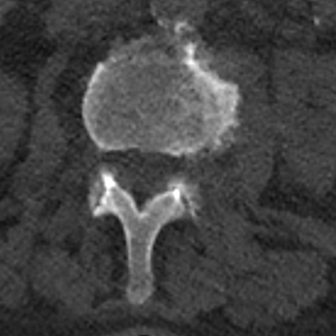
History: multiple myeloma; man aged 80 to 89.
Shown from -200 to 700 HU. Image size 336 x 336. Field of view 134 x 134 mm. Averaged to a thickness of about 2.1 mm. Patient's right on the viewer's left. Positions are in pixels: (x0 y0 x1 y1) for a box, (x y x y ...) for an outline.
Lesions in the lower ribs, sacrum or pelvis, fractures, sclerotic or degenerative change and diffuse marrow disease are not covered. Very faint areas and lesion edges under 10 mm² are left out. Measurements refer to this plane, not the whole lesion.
Spine CT, axial close-up, virtual monoenergetic reconstruction at 80 keV; low-dose, no contrast.
Region: lumbar spine.
Findings:
No focal lytic lesion is marked on this image.